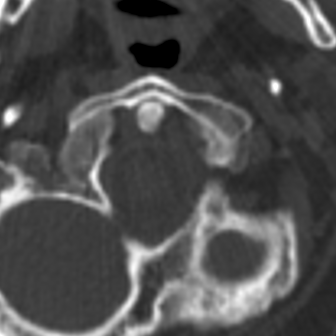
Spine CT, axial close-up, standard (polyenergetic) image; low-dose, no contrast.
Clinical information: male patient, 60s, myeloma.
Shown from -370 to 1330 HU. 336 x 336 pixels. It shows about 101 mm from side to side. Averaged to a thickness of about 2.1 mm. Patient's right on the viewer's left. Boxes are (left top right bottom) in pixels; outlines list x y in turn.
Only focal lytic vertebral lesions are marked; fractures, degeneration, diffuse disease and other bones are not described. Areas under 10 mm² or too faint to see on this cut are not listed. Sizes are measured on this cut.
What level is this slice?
Levels in the slice: C1 and C2.
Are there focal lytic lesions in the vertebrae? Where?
No lytic lesion is recorded on this cut.